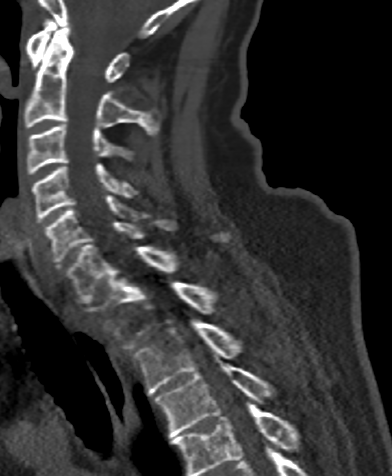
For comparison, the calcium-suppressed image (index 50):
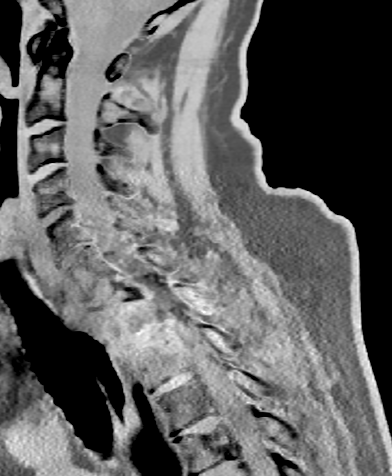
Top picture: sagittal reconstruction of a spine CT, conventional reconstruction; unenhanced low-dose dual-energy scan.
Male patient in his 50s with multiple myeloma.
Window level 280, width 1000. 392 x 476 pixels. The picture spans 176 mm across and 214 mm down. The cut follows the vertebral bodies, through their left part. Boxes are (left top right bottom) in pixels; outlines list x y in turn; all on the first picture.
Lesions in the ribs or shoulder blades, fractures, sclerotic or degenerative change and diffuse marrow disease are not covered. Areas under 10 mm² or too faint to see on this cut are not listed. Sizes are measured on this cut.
The image shows C1 to T5.
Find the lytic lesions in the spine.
| Label | Size on this cut | Position |
|---|---|---|
| lytic lesion | 16 by 9 mm, attenuation near 80 HU | outline (45 76 52 82 61 82 57 91 57 96 54 99 54 101 59 104 58 108 54 106 54 102 50 98 43 97 41 94 45 88) |
| lytic lesion | 53 by 33 mm, attenuation near 40 HU | seen as 3 separate areas, of which the first was measured, outline (121 273 144 278 154 293 161 296 152 302 168 306 161 312 159 321 168 325 164 327 169 336 183 345 174 358 187 361 177 370 177 375 165 373 168 366 162 364 164 353 157 344 134 348 135 340 150 327 145 326 122 345 134 363 139 361 145 380 145 384 141 384 134 365 108 347 109 343 86 318 86 313 116 308 127 302 144 304 142 307 147 310 153 308 145 301 149 297 147 290 136 282 118 278), (92 279 110 306) and (75 269 92 289) |
| lytic lesion | 10 by 4 mm | seen as 2 separate areas, of which the first was measured, (197 445 212 463) and (210 437 228 443) |